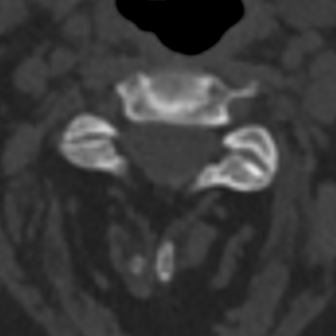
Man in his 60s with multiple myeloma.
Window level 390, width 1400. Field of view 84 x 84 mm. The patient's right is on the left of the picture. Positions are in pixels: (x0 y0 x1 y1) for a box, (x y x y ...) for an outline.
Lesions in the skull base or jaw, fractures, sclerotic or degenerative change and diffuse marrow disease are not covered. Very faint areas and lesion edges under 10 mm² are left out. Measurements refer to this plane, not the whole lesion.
Axial CT of the spine, zoomed in, standard (polyenergetic) image; low-dose, no contrast.
Cervical spine.
Lesions:
No lytic lesion is recorded on this cut.